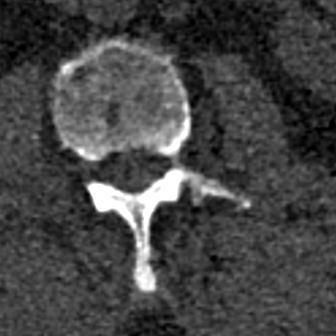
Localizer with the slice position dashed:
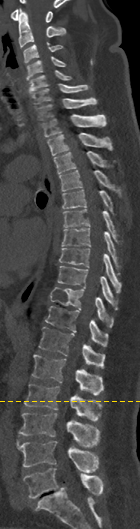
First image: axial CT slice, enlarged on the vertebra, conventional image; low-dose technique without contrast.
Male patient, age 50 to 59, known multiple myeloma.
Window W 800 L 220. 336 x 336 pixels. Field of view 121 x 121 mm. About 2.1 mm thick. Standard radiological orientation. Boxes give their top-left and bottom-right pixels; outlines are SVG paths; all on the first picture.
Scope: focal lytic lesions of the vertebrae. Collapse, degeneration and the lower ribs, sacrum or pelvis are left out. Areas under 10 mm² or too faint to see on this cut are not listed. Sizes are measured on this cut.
The slice passes through L2.
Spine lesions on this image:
- Lytic lesion, 9 x 5 mm, at x1=71 y1=65 x2=92 y2=83.
- Lytic lesion, 7 x 4 mm, at x1=104 y1=107 x2=116 y2=127.